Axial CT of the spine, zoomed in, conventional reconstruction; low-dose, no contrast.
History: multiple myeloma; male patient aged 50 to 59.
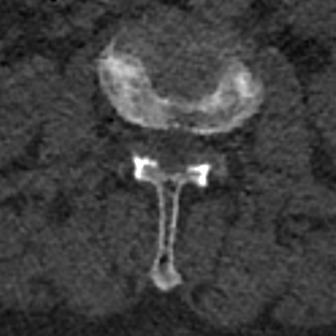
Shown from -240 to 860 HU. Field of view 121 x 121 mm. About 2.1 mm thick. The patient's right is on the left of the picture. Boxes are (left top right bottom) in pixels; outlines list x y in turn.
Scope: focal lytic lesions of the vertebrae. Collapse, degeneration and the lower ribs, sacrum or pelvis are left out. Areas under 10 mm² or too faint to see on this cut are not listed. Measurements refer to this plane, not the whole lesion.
Region: lumbar spine.
The vertebra's cross-section is at (97 48 261 289).
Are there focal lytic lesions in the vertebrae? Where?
No lytic lesion was outlined on this cut.